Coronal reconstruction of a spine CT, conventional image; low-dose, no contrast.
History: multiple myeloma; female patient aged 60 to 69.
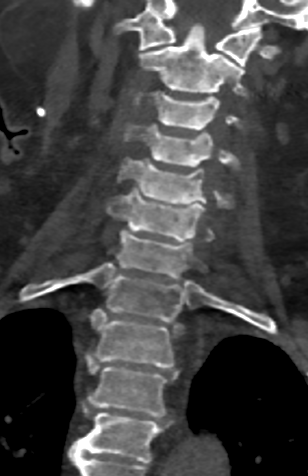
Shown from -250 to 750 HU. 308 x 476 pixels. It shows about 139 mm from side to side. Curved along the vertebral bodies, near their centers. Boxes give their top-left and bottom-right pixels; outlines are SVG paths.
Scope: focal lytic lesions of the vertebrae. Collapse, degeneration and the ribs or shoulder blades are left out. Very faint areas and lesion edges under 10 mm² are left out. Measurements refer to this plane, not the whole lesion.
Vertebrae in view: C1 to T5.
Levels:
C1: x1=119 y1=8 x2=279 y2=65
C2: x1=139 y1=26 x2=246 y2=96
C3: x1=135 y1=92 x2=240 y2=130
C4: x1=125 y1=125 x2=236 y2=166
C5: x1=117 y1=160 x2=231 y2=206
C6: x1=106 y1=189 x2=214 y2=241
C7: x1=115 y1=231 x2=194 y2=277
T1: x1=106 y1=275 x2=183 y2=322
T2: x1=95 y1=321 x2=175 y2=368
T3: x1=89 y1=368 x2=166 y2=416
T4: x1=69 y1=413 x2=160 y2=462
T5: x1=72 y1=458 x2=144 y2=475
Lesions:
13 mm focal lytic lesion, at x1=153 y1=290 x2=179 y2=314.
Summary: one focal lytic lesion.